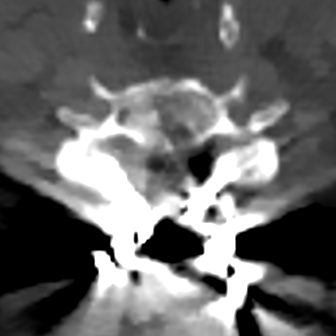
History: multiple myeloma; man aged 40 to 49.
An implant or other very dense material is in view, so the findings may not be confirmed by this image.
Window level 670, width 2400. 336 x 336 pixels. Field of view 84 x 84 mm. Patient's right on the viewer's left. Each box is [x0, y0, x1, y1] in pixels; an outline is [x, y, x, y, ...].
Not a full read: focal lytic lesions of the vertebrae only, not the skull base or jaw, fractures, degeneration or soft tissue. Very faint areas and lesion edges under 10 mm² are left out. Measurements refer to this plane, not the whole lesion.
Transverse CT image centered on the spine, 40 keV virtual monoenergetic image; unenhanced low-dose dual-energy scan.
The slice lies in the cervical spine.
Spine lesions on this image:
- Osteolytic lesion, 8 by 5 mm, at [162, 123, 191, 143].